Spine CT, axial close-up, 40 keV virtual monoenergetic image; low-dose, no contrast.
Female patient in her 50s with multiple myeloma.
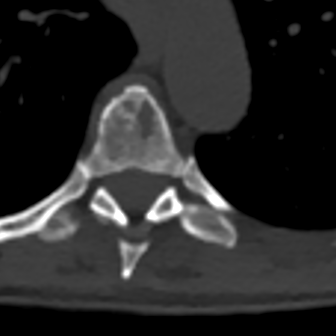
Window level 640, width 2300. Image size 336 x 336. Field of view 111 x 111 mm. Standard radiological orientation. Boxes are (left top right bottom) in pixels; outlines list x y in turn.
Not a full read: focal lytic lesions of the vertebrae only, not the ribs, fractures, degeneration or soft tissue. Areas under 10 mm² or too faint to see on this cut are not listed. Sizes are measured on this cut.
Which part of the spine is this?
Region: thoracic spine.
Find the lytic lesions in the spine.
12 by 6 mm focal lytic lesion, in 2 parts (size of the first), (137 102 155 138) and (124 101 135 112).